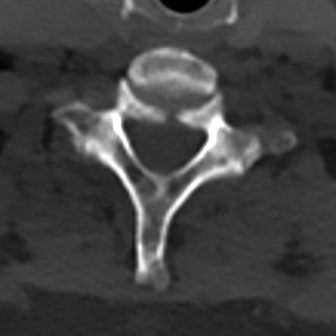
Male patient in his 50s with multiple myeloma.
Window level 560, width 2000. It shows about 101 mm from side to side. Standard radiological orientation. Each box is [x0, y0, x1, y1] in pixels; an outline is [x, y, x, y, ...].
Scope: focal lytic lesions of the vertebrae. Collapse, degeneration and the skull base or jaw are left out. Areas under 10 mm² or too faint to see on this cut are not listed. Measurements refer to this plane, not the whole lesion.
Axial CT slice, enlarged on the vertebra, monoenergetic 40 keV image; low-dose, no contrast.
Region: cervical spine.
The vertebra's cross-section is at [52, 82, 295, 286].
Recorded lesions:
Focal osteolytic lesion, 0.9 x 0.5 cm, at [65, 112, 88, 133].
Summary: one focal osteolytic lesion.